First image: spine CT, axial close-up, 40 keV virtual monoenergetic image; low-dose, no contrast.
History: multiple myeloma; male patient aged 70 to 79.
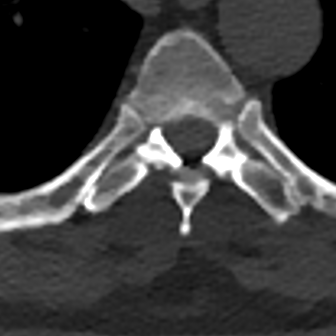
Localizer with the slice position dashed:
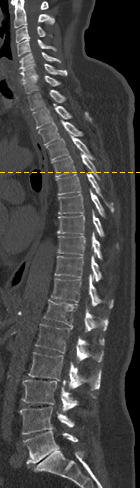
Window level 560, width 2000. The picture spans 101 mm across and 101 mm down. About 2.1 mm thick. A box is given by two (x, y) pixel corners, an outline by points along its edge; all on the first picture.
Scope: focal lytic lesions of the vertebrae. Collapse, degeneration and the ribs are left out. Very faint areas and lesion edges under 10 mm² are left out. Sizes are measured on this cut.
The slice cuts parts of T5 and T6.
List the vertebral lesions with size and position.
No lytic lesion was outlined on this cut.